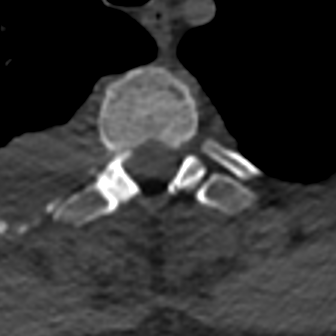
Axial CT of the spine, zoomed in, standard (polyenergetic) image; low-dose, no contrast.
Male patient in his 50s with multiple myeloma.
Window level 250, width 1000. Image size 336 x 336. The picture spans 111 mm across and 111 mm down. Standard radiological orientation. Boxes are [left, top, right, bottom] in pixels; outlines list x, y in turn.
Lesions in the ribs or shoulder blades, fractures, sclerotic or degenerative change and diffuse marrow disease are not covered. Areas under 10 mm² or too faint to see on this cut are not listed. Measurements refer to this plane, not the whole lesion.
Region: thoracic spine.
Levels in the slice: T2 and T3.
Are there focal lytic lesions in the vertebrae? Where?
[{"label": "focal lytic lesion", "size": "6 x 2 mm", "location": "[168, 85, 182, 99]"}]